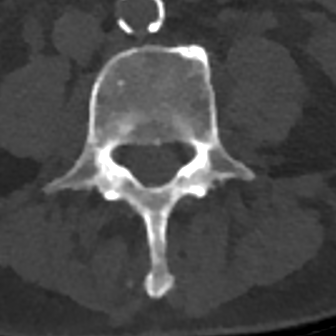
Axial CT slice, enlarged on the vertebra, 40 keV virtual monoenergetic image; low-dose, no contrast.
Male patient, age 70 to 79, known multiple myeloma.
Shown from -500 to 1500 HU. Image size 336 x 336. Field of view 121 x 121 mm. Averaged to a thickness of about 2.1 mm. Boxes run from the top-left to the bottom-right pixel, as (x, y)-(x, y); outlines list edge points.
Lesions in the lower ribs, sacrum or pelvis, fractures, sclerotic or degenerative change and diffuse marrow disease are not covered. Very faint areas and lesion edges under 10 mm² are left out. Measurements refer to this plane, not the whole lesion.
Lumbar spine.
The slice passes through L4.
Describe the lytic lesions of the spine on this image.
No lytic lesion is recorded on this cut.